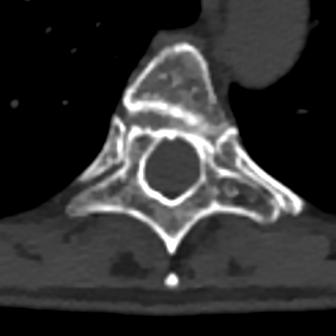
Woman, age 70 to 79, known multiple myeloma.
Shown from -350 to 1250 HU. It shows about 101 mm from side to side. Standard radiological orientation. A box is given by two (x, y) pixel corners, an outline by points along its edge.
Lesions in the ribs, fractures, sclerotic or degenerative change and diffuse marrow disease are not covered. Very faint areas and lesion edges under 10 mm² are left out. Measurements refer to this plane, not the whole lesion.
Spine CT, axial close-up, 40 keV virtual monoenergetic image; non-contrast, dual-layer spectral CT.
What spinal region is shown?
Thoracic spine.
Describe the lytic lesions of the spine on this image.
- 18 mm focal lytic lesion, outline (176, 57) (179, 57) (184, 67) (183, 71) (174, 67) (162, 70) (156, 76) (158, 79) (170, 76) (171, 83) (153, 92) (143, 92) (140, 97) (135, 96) (140, 85) (158, 65).